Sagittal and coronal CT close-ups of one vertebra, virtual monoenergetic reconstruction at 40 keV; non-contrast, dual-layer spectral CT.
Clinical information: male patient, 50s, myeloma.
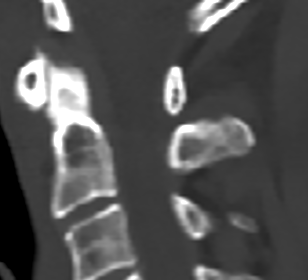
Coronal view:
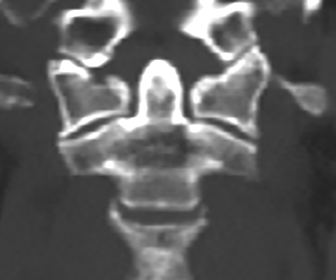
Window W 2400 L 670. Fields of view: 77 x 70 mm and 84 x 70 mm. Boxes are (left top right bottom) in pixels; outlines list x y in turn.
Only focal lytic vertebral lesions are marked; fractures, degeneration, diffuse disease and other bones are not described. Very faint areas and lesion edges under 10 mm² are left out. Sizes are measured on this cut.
Cervical spine.
Centered on C2. Neighbors in view: C1, C3 and C4.
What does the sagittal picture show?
| Label | Size on this cut | Position |
|---|---|---|
| focal lytic lesion | 10 x 5 mm | (65 127 83 165) |
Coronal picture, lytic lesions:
| Label | Size on this cut | Position |
|---|---|---|
| focal lytic lesion | 5 x 3 mm | (74 154 90 168) |
| focal lytic lesion | 16 x 9 mm | (128 127 193 167) |
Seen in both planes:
Sagittal (65 127 83 165) matches coronal (128 127 193 167); AP 5 mm, transverse 16 mm, craniocaudal 10 mm.